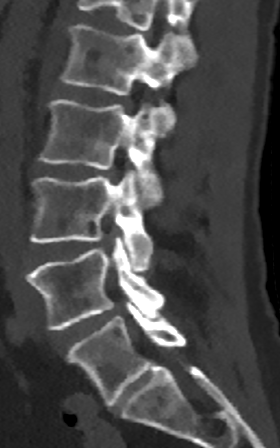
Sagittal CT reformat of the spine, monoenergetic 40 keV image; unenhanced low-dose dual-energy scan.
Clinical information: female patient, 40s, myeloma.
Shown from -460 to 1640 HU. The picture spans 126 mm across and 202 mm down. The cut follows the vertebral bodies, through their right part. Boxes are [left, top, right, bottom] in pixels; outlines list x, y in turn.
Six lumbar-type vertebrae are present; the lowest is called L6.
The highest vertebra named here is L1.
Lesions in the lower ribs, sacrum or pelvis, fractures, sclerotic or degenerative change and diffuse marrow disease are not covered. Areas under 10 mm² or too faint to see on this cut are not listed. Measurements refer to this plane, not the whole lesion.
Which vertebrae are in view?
Levels shown: L1 to L6.
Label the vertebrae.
L1: [77, 0, 193, 50]
L2: [60, 24, 184, 128]
L3: [40, 101, 161, 205]
L4: [31, 170, 152, 271]
L5: [27, 238, 163, 329]
L6: [66, 306, 184, 405]
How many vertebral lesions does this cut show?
Five osteolytic lesions.
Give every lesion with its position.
Osteolytic lesion, 6 mm, at [131, 15, 143, 24].
Osteolytic lesion, 14 mm, at [85, 47, 100, 76].
Osteolytic lesion, 6 mm, at [58, 219, 67, 231].
Osteolytic lesion, 8 mm, at [88, 221, 96, 237].
Osteolytic lesion, 6 mm, at [61, 280, 71, 290].